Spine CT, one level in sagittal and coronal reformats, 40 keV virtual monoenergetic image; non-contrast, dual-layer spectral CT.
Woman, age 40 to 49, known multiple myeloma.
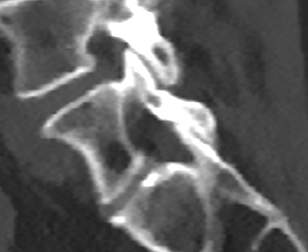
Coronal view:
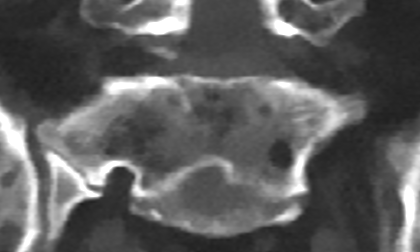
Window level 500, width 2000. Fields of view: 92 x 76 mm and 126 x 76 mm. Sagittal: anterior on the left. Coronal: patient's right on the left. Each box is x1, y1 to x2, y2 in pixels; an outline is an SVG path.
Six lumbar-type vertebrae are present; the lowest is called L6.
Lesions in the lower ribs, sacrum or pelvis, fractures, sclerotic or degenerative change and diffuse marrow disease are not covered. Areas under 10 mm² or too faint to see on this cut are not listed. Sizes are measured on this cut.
The pictures show the lumbar spine.
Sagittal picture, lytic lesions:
- 5 x 3 mm osteolytic lesion, at x1=39 y1=36 x2=55 y2=47.
- 10 x 7 mm osteolytic lesion, at x1=105 y1=140 x2=130 y2=172.
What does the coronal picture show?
- 14 x 5 mm osteolytic lesion, outline M195 105L211 107L216 112L230 107L239 110L232 114L231 123H219L217 116L208 119L205 115L195 114Z.
- 10 x 6 mm osteolytic lesion, at x1=269 y1=139 x2=290 y2=168.
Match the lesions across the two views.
The lesion at x1=105 y1=140 x2=130 y2=172 (sagittal) is the one at x1=269 y1=139 x2=290 y2=168 (coronal): 8 mm front to back, 6 mm side to side, 10 mm tall.